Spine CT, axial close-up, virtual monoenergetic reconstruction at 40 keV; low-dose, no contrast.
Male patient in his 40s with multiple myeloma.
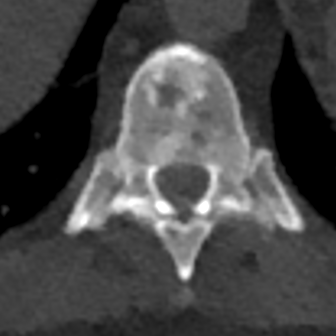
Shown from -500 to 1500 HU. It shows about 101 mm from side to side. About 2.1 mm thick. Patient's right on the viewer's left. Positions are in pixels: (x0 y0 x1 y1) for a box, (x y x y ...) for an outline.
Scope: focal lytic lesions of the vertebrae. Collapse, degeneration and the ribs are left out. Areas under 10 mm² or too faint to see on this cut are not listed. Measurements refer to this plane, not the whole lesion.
Thoracic spine.
Recorded lesions:
[{"label": "focal osteolytic lesion", "size": "7 by 6 mm", "location": "(159 84 179 106)"}]